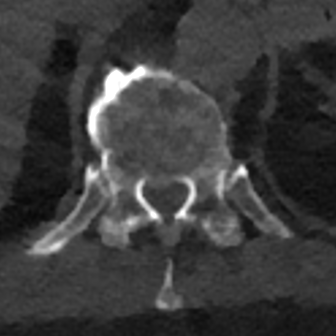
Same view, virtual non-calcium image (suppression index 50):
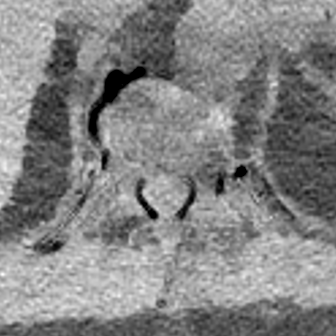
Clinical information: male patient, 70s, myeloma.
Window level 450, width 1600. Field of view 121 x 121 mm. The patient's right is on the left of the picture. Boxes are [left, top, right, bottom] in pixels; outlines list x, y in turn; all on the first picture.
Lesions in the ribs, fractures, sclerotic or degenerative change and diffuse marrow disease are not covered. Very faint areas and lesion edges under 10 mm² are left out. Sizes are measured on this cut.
First image: transverse CT image centered on the spine, virtual monoenergetic reconstruction at 40 keV; low-dose technique without contrast.
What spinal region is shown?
Thoracic spine.
The vertebra's cross-section is at [88, 67, 239, 245].
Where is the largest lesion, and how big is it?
1.2 x 0.7 cm lytic lesion, at [159, 89, 190, 108].
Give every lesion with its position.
- 0.6 x 0.4 cm lytic lesion, at [118, 154, 132, 166].
- 1.2 x 0.7 cm lytic lesion, at [159, 89, 190, 108].
- 0.8 x 0.4 cm lytic lesion, at [195, 198, 215, 212].